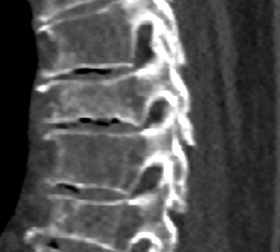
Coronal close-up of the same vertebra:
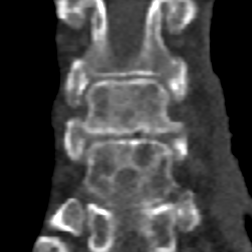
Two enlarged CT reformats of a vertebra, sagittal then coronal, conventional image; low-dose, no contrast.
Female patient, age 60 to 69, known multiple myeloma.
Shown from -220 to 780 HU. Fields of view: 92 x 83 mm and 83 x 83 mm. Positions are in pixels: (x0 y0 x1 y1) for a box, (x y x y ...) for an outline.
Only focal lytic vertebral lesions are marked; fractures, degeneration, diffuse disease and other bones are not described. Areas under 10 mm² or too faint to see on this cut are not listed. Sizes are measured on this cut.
Thoracic spine.
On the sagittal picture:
- Focal lytic lesion, 12 x 7 mm, at (120 78 142 111).
- Focal lytic lesion, 6 x 4 mm, at (127 151 140 164).
- Focal lytic lesion, 14 x 8 mm, outline (127 207 135 207 138 210 137 214 142 217 142 222 134 226 123 246 116 246 115 237 103 235 115 232 119 226 124 225 131 218 123 214).
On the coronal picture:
- Focal lytic lesion, 11 x 5 mm, at (93 87 108 119).
- Focal lytic lesion, 10 x 8 mm, outline (99 160 107 161 113 168 102 173 98 179 100 182 107 183 106 190 92 185 88 179 94 169 94 163).
- Focal lytic lesion, 8 x 5 mm, at (135 144 151 165).
- Focal lytic lesion, 9 x 5 mm, at (152 160 168 186).
- Focal lytic lesion, 9 x 4 mm, at (95 216 107 241).
- Focal lytic lesion, 8 x 4 mm, at (152 223 167 243).
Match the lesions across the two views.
Sagittal (120 78 142 111) matches coronal (93 87 108 119); AP 7 mm, transverse 5 mm, craniocaudal 11 mm.
Sagittal (127 151 140 164) matches coronal (88 160 113 190); AP 4 mm, transverse 8 mm, craniocaudal 10 mm.
The lesion at (103 207 142 246) (sagittal) is the one at (95 216 107 241) (coronal): 13 mm front to back, 4 mm side to side, 13 mm tall.